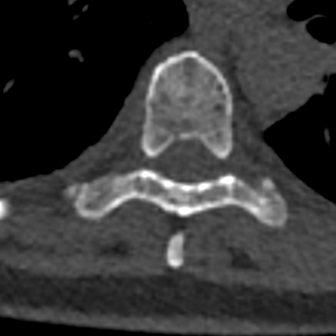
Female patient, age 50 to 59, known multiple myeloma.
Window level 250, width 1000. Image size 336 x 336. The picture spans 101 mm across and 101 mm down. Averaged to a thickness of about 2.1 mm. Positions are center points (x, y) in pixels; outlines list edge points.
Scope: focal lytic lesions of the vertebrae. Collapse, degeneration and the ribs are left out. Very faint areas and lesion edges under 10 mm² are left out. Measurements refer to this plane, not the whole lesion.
Axial CT of the spine, zoomed in, standard (polyenergetic) image; unenhanced low-dose dual-energy scan.
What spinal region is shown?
Region: thoracic spine.
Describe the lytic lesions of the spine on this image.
5 mm lytic lesion, at center (190, 68).